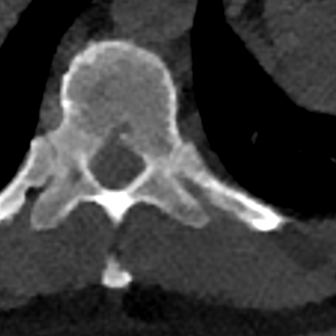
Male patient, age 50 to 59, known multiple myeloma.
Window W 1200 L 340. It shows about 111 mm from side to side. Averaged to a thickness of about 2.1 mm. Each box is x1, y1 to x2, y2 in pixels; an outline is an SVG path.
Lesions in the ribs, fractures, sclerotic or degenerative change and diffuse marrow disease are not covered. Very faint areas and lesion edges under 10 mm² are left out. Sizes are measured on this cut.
Transverse CT image centered on the spine, monoenergetic 40 keV image; non-contrast, dual-layer spectral CT.
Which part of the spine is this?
Thoracic spine.
Levels in the slice: T10 and T11.
Vertebra: x1=31 y1=39 x2=207 y2=227.
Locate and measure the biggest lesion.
No lytic lesion is recorded on this cut.